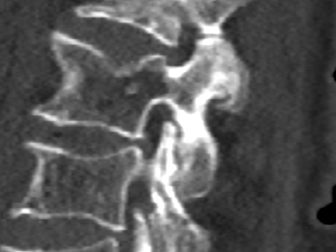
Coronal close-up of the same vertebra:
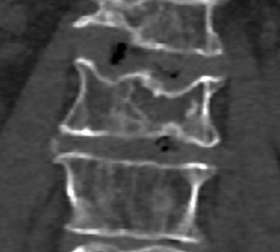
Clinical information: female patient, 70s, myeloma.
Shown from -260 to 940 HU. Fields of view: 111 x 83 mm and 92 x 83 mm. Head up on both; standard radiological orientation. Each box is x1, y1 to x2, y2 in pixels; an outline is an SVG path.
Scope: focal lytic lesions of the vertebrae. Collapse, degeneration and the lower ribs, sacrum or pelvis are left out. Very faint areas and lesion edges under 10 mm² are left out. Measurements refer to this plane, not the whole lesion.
Two enlarged CT reformats of a vertebra, sagittal then coronal, conventional reconstruction; non-contrast, dual-layer spectral CT.
Lumbar spine.
Centered on L2. Neighbors in view: L1, L3 and L4.
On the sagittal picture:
Focal lytic lesion, 29 x 20 mm, outline M96 67L114 77H129L140 70L155 72L162 78L165 91L150 96L141 110L133 114L129 127L120 121L110 123L105 115L93 118L81 107L78 99L83 88V73Z; attenuation near 40 HU. 12 x 5 mm focal lytic lesion, outline M80 176L83 180L79 194L74 199L66 197L64 204H61L60 194L63 191L72 190L74 179Z.
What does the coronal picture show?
6 x 4 mm focal lytic lesion, at x1=127 y1=15 x2=143 y2=26. Focal lytic lesion, 15 x 10 mm, at x1=174 y1=5 x2=205 y2=46; attenuation near 30 HU. Focal lytic lesion, 18 x 9 mm, at x1=85 y1=73 x2=111 y2=128; attenuation near 30 HU. Focal lytic lesion, 24 x 14 mm, outline M136 80L155 98L165 97L170 100L180 98L200 84L202 96L198 100L192 99L188 102L185 117L182 120L168 119L153 122L130 96L135 89L133 82Z; attenuation near 40 HU. Focal lytic lesion, 22 x 14 mm, seen as 3 separate areas, of which the first was measured, x1=112 y1=166 x2=157 y2=228, x1=165 y1=171 x2=190 y2=207 and outline M71 160H95L96 166L103 171L95 172L91 178L90 198L82 193L85 189L86 177L82 173H74L70 166Z; attenuation near 30 HU.
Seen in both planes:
Sagittal x1=78 y1=67 x2=165 y2=127 matches coronal x1=85 y1=73 x2=111 y2=128; AP 29 mm, transverse 9 mm, craniocaudal 20 mm.